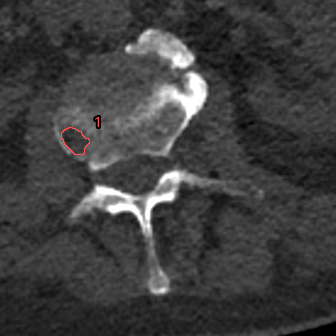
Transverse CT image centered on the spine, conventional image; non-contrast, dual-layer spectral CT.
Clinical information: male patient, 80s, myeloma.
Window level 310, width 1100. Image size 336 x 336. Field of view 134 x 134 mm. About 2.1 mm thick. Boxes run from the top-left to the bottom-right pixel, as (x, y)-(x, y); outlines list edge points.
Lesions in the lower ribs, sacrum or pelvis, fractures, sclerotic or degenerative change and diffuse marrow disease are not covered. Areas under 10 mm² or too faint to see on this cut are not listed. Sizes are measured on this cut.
The slice lies in the lumbar spine.
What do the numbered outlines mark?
1. 12 x 8 mm focal lytic lesion, at (62, 128)-(88, 153).